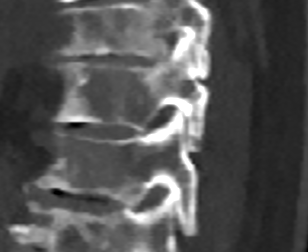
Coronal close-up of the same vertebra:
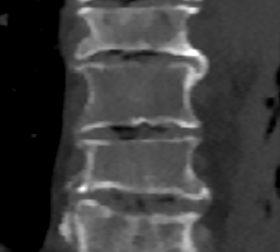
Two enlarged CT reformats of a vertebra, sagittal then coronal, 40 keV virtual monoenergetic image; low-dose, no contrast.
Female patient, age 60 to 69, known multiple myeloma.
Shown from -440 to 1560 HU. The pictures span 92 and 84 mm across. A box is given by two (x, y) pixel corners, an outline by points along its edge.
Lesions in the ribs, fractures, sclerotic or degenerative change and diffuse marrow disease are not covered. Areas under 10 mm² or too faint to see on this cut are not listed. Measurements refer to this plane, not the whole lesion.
Thoracic spine.
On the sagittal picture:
- 14 x 8 mm lytic lesion, at (82, 72)-(111, 117).
- 13 x 9 mm lytic lesion, at (125, 78)-(154, 121).
- 12 x 8 mm lytic lesion, outline (126, 144) (131, 145) (131, 164) (136, 164) (143, 156) (155, 159) (146, 177) (131, 175) (119, 161) (116, 154).
- Partly shown lytic lesion, at (61, 228)-(87, 251).
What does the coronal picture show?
5 x 4 mm lytic lesion, at (154, 10)-(169, 23).
17 x 12 mm lytic lesion, at (136, 74)-(182, 117).
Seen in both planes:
The lesion at (82, 72)-(111, 117) (sagittal) is the one at (136, 74)-(182, 117) (coronal): 9 mm front to back, 14 mm side to side, 14 mm tall.